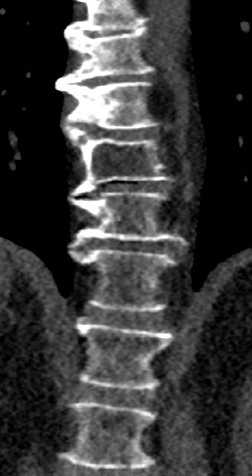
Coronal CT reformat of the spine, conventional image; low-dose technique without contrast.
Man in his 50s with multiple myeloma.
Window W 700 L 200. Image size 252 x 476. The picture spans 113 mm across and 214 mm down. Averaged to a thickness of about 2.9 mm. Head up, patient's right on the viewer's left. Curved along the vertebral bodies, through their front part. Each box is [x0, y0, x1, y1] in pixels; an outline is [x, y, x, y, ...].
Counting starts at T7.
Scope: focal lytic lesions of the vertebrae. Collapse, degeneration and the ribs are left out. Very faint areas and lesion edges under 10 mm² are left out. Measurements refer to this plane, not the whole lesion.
Vertebrae in view: T7 to L2.
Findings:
Osteolytic lesion, 28 x 15 mm, outline [102, 144, 143, 147, 149, 159, 146, 162, 152, 168, 150, 174, 100, 175, 94, 163, 94, 153, 95, 149]. Osteolytic lesion, 17 x 10 mm, outline [116, 260, 121, 260, 123, 263, 127, 264, 131, 263, 132, 273, 123, 276, 124, 281, 121, 287, 117, 287, 114, 291, 109, 292, 105, 289, 109, 280, 114, 279, 115, 276, 107, 274, 113, 269, 114, 261]. Osteolytic lesion, 15 x 8 mm, seen as 2 separate areas, of which the first was measured, [127, 338, 158, 355] and [116, 355, 128, 361]. 12 x 7 mm osteolytic lesion, at [100, 413, 126, 429].
In all, four osteolytic lesions on this image. The largest measures 28 x 15 mm.